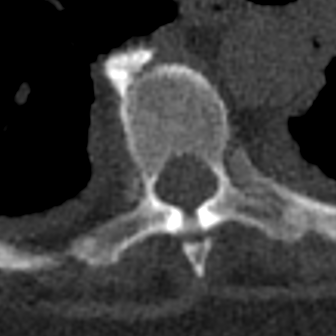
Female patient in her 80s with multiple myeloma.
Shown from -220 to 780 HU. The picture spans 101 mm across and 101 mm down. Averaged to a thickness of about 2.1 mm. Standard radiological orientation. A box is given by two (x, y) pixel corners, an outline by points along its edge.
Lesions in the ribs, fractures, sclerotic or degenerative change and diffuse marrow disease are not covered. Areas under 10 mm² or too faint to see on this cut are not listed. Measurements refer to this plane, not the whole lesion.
Spine CT, axial close-up, monoenergetic 80 keV image; low-dose, no contrast.
The slice lies in the thoracic spine.
Findings:
No lytic lesion is recorded on this cut.